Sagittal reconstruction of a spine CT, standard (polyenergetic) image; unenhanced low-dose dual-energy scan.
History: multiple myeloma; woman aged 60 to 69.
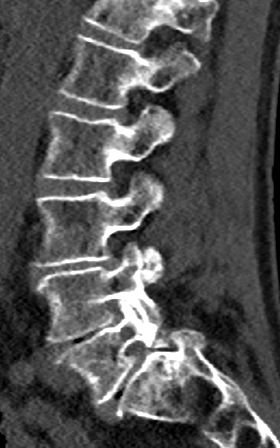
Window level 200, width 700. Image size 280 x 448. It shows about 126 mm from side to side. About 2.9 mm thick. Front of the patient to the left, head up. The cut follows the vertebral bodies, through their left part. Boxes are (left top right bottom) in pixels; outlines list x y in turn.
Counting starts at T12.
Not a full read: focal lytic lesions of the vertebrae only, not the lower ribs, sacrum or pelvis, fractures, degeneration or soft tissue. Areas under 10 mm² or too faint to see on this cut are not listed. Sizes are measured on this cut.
The image shows T12 to L5.
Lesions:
[{"label": "focal osteolytic lesion", "size": "7 x 3 mm", "location": "(181 15 193 25)"},
{"label": "focal osteolytic lesion", "size": "5 x 4 mm", "location": "(83 58 93 66)"},
{"label": "focal osteolytic lesion", "size": "7 x 4 mm", "location": "(98 89 110 101)"},
{"label": "focal osteolytic lesion", "size": "10 x 7 mm", "location": "(103 65 117 85)"},
{"label": "focal osteolytic lesion", "size": "8 x 3 mm", "location": "(80 238 89 253)"},
{"label": "focal osteolytic lesion", "size": "12 x 8 mm", "location": "(96 338 117 362)"}]